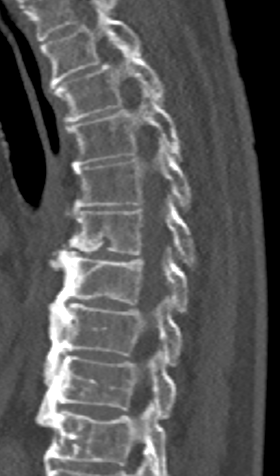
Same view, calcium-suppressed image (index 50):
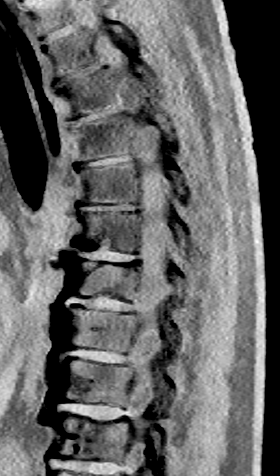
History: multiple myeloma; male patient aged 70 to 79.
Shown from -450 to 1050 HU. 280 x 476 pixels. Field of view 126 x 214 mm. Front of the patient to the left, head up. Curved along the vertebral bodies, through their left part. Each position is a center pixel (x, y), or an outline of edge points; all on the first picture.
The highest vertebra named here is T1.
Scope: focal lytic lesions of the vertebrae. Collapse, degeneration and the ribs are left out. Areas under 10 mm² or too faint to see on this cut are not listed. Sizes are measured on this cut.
Top picture: spine CT, sagittal reformat, standard (polyenergetic) image; non-contrast, dual-layer spectral CT.
The image shows T1 to T11.
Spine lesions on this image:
Partly visible lytic lesion, at center (42, 5). 9 mm lytic lesion, at center (105, 135). Lytic lesion, 10 mm, at center (94, 225). Lytic lesion, 6 mm, at center (116, 221). Lytic lesion, 6 mm, at center (112, 438).
Total: five lytic lesions.